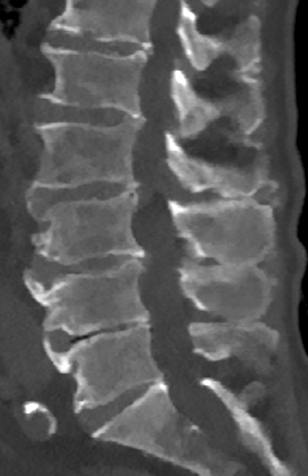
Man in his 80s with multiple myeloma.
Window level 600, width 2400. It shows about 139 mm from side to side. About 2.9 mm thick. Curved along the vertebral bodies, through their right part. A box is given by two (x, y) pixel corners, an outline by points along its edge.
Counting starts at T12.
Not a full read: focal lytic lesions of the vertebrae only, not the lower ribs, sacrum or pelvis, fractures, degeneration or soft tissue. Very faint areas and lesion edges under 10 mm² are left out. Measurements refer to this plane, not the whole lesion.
Sagittal CT reformat of the spine, virtual monoenergetic reconstruction at 40 keV; low-dose technique without contrast.
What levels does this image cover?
The image shows T12 to L5.
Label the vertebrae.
T12: (51, 0)-(258, 71)
L1: (42, 45)-(263, 135)
L2: (30, 123)-(276, 196)
L3: (29, 192)-(274, 264)
L4: (25, 259)-(276, 335)
L5: (45, 323)-(278, 411)
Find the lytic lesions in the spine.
No lytic lesion was outlined on this cut.